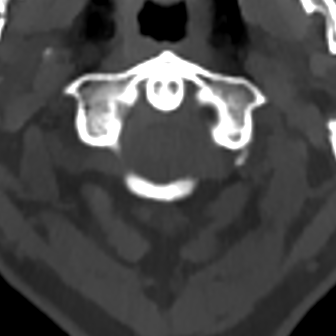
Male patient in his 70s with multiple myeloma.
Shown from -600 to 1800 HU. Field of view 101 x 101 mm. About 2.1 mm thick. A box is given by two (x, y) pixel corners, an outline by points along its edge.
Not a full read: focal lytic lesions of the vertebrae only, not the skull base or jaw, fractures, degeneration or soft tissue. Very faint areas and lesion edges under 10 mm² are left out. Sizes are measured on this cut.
Transverse CT image centered on the spine, monoenergetic 40 keV image; unenhanced low-dose dual-energy scan.
Levels in the slice: C1 and C2.
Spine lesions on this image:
No lytic lesion was outlined on this cut.